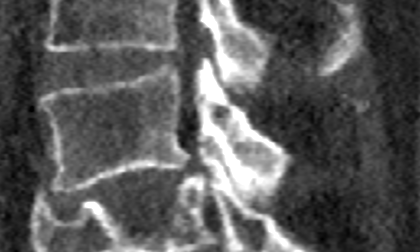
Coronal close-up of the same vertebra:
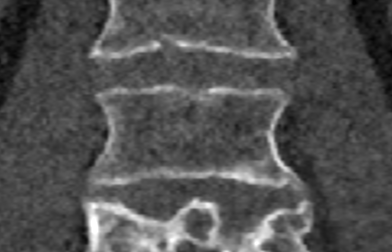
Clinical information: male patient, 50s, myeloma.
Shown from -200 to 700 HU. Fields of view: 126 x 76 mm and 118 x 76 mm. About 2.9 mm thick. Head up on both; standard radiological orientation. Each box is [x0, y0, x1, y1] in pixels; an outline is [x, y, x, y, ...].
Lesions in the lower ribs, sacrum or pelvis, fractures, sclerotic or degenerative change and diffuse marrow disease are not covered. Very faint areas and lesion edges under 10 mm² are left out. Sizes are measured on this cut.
Sagittal and coronal CT close-ups of one vertebra, standard (polyenergetic) image; non-contrast, dual-layer spectral CT.
The pictures show the lumbar spine.
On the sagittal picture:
- Focal lytic lesion, partly visible, at [54, 0, 81, 42]; mean about 10 HU.
- Focal lytic lesion, 9 by 8 mm, at [106, 90, 134, 119]; mean about 30 HU.
- Focal lytic lesion, 9 by 6 mm, at [80, 222, 102, 248].
- Focal lytic lesion, 13 by 6 mm, outline [235, 214, 240, 214, 244, 220, 260, 222, 264, 231, 260, 249, 256, 249, 249, 242, 249, 234, 236, 223, 233, 218]; mean about 30 HU.
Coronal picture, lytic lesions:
Focal lytic lesion, 9 by 7 mm, outline [134, 104, 154, 110, 148, 122, 149, 129, 146, 131, 138, 132, 137, 123, 140, 115, 128, 111, 128, 107].
Focal lytic lesion, 14 by 9 mm, outline [229, 97, 240, 99, 241, 109, 249, 111, 256, 122, 264, 121, 263, 125, 250, 133, 235, 135, 232, 132, 232, 124, 222, 118, 224, 104]; mean about 20 HU.
Focal lytic lesion, 9 by 7 mm, at [186, 211, 211, 238]; mean about 50 HU.
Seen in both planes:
The lesion at [106, 90, 134, 119] (sagittal) is the one at [222, 97, 264, 135] (coronal): 8 mm front to back, 13 mm side to side, 12 mm tall.